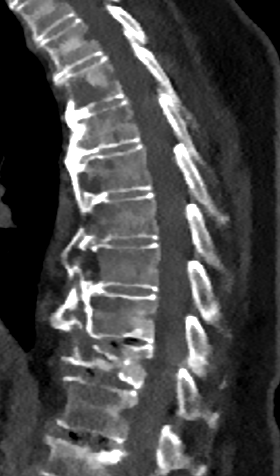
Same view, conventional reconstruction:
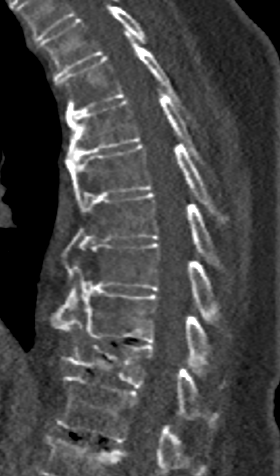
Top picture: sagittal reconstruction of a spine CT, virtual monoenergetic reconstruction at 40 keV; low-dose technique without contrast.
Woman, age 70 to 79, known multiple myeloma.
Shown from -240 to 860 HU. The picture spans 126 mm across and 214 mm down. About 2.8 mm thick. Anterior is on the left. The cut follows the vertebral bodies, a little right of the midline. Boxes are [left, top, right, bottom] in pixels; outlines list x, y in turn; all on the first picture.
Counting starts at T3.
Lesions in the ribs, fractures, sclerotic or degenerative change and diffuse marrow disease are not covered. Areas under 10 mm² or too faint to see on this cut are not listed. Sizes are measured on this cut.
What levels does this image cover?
The image shows T3 to L1.
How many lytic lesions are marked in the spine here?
Five lytic lesions.
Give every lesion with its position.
- 18 x 13 mm lytic lesion, outline [80, 77, 84, 77, 94, 88, 104, 89, 107, 92, 98, 101, 89, 102, 80, 107, 77, 106, 71, 93, 70, 82, 75, 81].
- 12 x 8 mm lytic lesion, outline [81, 172, 85, 172, 89, 179, 97, 175, 100, 177, 104, 183, 100, 184, 100, 191, 98, 193, 87, 191, 80, 186, 79, 179].
- 18 x 13 mm lytic lesion, in 2 parts (size of the first), outline [87, 244, 93, 244, 89, 250, 95, 253, 100, 269, 97, 280, 90, 277, 92, 272, 89, 269, 84, 272, 82, 271, 80, 267, 82, 262, 80, 256, 74, 258, 71, 264, 67, 259, 72, 248, 78, 248, 85, 251, 87, 249] and outline [97, 204, 105, 204, 110, 206, 110, 209, 118, 210, 114, 213, 116, 216, 103, 216, 98, 218, 99, 225, 110, 226, 102, 239, 96, 239, 95, 233, 99, 230, 98, 226, 96, 224, 86, 223, 86, 214, 93, 213, 94, 207].
- 13 x 7 mm lytic lesion, at [78, 345, 104, 360].
- 11 x 4 mm lytic lesion, at [99, 345, 121, 356].